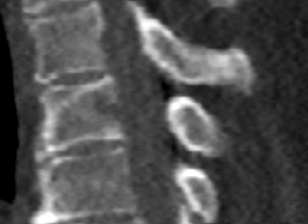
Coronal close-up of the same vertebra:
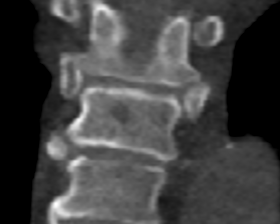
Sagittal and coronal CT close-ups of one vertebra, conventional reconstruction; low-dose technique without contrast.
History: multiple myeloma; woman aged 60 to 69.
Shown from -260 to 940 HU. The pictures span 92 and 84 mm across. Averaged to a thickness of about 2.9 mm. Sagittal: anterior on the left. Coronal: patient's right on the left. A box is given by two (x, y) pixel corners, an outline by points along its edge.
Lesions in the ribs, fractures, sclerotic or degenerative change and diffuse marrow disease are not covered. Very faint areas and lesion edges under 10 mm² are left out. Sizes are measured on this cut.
Thoracic spine.
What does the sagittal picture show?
| Label | Size on this cut | Position |
|---|---|---|
| lytic lesion | 8 x 5 mm | outline (95, 94) (104, 95) (106, 102) (114, 105) (116, 110) (111, 114) (100, 113) (94, 106) |
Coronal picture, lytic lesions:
| Finding | Size | Location |
|---|---|---|
| lytic lesion | 7 x 5 mm | (109, 103)-(129, 123) |
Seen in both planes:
Sagittal (94, 94)-(116, 114) matches coronal (109, 103)-(129, 123); AP 7 mm, transverse 6 mm, craniocaudal 6 mm.